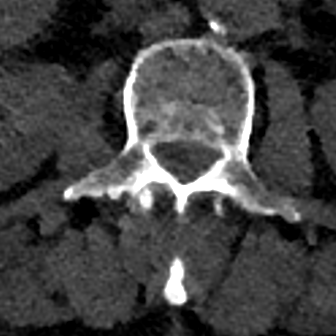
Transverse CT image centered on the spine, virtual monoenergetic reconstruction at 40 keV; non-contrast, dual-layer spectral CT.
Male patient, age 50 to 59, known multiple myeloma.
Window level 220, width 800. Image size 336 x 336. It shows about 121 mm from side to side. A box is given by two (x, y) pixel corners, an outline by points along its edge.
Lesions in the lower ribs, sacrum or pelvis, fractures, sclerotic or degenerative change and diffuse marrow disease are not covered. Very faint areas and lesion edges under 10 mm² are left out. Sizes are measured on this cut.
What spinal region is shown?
The slice lies in the lumbar spine.
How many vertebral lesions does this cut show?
One lytic lesion.
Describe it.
Lytic lesion, 8 x 5 mm, at (141, 120)-(158, 135).